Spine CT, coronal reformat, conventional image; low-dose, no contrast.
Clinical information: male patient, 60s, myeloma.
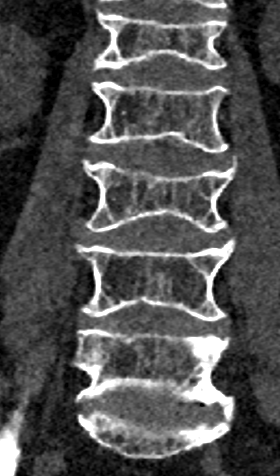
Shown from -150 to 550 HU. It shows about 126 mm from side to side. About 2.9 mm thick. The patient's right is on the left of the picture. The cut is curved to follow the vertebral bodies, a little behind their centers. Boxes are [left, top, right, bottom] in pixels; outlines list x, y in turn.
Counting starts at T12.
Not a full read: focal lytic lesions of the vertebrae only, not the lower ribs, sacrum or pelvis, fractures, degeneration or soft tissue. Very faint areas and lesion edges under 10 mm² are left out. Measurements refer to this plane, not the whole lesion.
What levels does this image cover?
Levels shown: T12 to L5.
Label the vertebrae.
T12: [101, 0, 225, 7]; L1: [94, 12, 225, 69]; L2: [90, 81, 227, 152]; L3: [83, 160, 234, 231]; L4: [77, 241, 234, 320]; L5: [74, 329, 232, 408]
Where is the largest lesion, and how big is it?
Lytic lesion, 25 mm, seen as 2 separate areas, of which the first was measured, outline [132, 257, 136, 258, 138, 265, 136, 274, 145, 278, 143, 293, 131, 299, 120, 299, 116, 303, 103, 290, 109, 286, 103, 282, 104, 267, 98, 263, 98, 260, 101, 259, 102, 263, 106, 264, 115, 258, 129, 259] and outline [180, 258, 184, 259, 191, 266, 191, 270, 200, 274, 206, 282, 204, 298, 196, 308, 191, 308, 183, 302, 175, 300, 172, 295, 172, 277, 169, 268, 162, 268, 151, 273, 155, 262, 165, 266].
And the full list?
Lytic lesion, 16 mm, at [118, 24, 137, 56].
Lytic lesion, 13 mm, seen as 2 separate areas, of which the first was measured, [187, 29, 206, 55] and [168, 31, 184, 49].
Lytic lesion, 22 mm, at [112, 91, 147, 134].
Lytic lesion, 8 mm, seen as 2 separate areas, of which the first was measured, [182, 102, 190, 119] and [149, 95, 156, 103].
Lytic lesion, 20 mm, seen as 6 separate areas, of which the first was measured, [107, 171, 132, 215], outline [192, 193, 196, 193, 210, 203, 207, 213, 212, 214, 215, 219, 212, 224, 207, 224, 206, 215, 193, 217, 179, 207, 179, 202, 185, 205, 189, 203, 192, 198], [137, 181, 145, 199], [159, 190, 171, 204], [200, 180, 210, 195] and [144, 201, 154, 208].
Lytic lesion, 4 mm, at [214, 179, 221, 187].
Lytic lesion, 25 mm, seen as 2 separate areas, of which the first was measured, outline [132, 257, 136, 258, 138, 265, 136, 274, 145, 278, 143, 293, 131, 299, 120, 299, 116, 303, 103, 290, 109, 286, 103, 282, 104, 267, 98, 263, 98, 260, 101, 259, 102, 263, 106, 264, 115, 258, 129, 259] and outline [180, 258, 184, 259, 191, 266, 191, 270, 200, 274, 206, 282, 204, 298, 196, 308, 191, 308, 183, 302, 175, 300, 172, 295, 172, 277, 169, 268, 162, 268, 151, 273, 155, 262, 165, 266].
Lytic lesion, 5 mm, at [83, 338, 88, 348].
Lytic lesion, 16 mm, seen as 2 separate areas, of which the first was measured, [109, 343, 140, 376] and [143, 339, 154, 358].